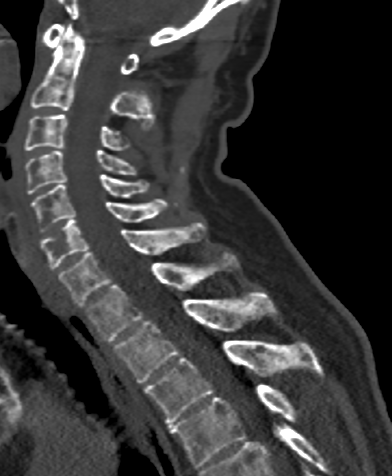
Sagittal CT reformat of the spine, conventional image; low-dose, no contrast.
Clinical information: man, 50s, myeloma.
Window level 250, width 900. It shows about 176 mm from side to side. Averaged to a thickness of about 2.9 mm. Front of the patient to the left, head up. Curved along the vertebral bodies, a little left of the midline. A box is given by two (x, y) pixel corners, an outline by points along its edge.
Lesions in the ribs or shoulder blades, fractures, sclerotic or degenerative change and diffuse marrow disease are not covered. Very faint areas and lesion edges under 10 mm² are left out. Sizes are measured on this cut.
The image shows C1 to T5.
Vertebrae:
C1: (43, 24)-(138, 74)
C2: (30, 26)-(153, 128)
C3: (24, 114)-(127, 150)
C4: (26, 151)-(135, 192)
C5: (31, 175)-(146, 230)
C6: (41, 200)-(166, 267)
C7: (58, 223)-(203, 304)
T1: (87, 257)-(235, 341)
T2: (115, 293)-(272, 382)
T3: (145, 340)-(320, 423)
T4: (170, 385)-(294, 467)
T5: (200, 426)-(324, 475)
Findings:
Osteolytic lesion, 12 by 5 mm, at (31, 119)-(44, 143). 12 by 5 mm osteolytic lesion, at (30, 159)-(42, 185). 17 by 7 mm osteolytic lesion, at (41, 194)-(57, 227). 11 by 9 mm osteolytic lesion, at (47, 232)-(66, 255). Osteolytic lesion, 5 by 4 mm, at (74, 281)-(82, 290). 8 by 6 mm osteolytic lesion, at (154, 382)-(170, 398). 5 by 4 mm osteolytic lesion, at (178, 366)-(188, 374). Osteolytic lesion, 12 by 7 mm, at (193, 434)-(209, 459). 6 by 5 mm osteolytic lesion, at (215, 404)-(225, 414). Partly visible osteolytic lesion, at (230, 464)-(240, 475). Osteolytic lesion, 6 by 4 mm, at (245, 453)-(255, 462).
Summary: eleven osteolytic lesions.